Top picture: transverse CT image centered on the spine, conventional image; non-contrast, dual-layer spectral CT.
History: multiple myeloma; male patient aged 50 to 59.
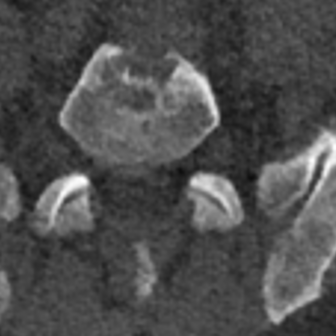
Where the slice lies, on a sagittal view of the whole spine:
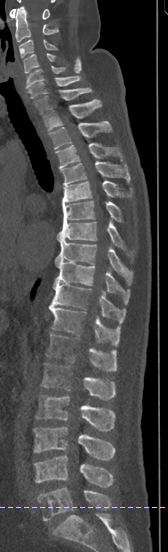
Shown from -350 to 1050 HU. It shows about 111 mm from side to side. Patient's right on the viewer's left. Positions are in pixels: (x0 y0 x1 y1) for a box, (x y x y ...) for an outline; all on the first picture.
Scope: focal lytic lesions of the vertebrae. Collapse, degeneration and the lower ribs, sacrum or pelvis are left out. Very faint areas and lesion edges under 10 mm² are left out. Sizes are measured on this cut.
This is L5.
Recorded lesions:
- Lytic lesion, 16 x 11 mm, seen as 2 separate areas, of which the first was measured, (126 45 175 81) and outline (107 67 112 70 113 77 118 82 116 89 118 91 124 88 147 91 154 95 151 104 145 108 131 108 120 104 115 99 116 90 102 92 100 89 105 85 102 80 102 71).